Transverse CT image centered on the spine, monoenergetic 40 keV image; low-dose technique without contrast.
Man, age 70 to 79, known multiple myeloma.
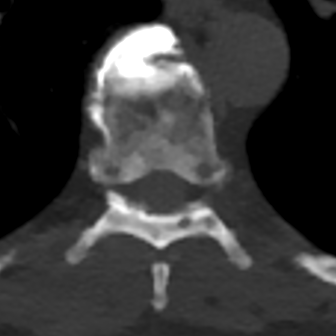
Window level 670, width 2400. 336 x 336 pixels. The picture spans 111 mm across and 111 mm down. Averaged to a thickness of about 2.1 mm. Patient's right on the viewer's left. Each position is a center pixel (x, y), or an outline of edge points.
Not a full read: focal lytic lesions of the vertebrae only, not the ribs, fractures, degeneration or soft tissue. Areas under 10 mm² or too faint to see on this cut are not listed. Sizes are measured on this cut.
The slice lies in the thoracic spine.
Findings:
| Label | Size on this cut | Position |
|---|---|---|
| osteolytic lesion | 4 by 3 mm | center (112, 170) |
| osteolytic lesion | 9 by 5 mm | outline (138, 101) (151, 101) (156, 109) (156, 116) (152, 118) (149, 115) (135, 112) (132, 105) |
| osteolytic lesion | 6 by 5 mm | center (204, 170) |